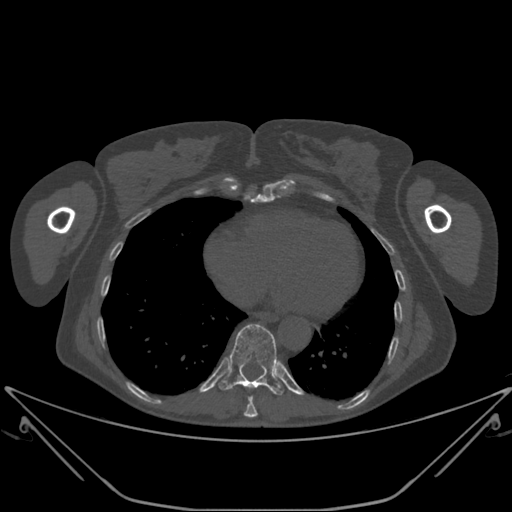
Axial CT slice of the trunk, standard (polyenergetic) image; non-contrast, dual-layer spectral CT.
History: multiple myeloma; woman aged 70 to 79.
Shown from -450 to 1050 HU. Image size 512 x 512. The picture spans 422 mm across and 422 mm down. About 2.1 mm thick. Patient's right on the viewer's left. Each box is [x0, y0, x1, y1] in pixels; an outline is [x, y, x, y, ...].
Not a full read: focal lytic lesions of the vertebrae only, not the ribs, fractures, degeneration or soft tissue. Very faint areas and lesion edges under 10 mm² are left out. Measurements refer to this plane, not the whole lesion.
Region: thoracic spine.
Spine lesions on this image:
[{"label": "lytic lesion", "size": "24 by 7 mm", "location": "[230, 353, 238, 381]"},
{"label": "lytic lesion", "size": "7 by 4 mm", "location": "[247, 330, 252, 337]"}]